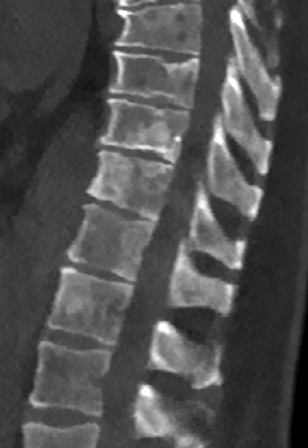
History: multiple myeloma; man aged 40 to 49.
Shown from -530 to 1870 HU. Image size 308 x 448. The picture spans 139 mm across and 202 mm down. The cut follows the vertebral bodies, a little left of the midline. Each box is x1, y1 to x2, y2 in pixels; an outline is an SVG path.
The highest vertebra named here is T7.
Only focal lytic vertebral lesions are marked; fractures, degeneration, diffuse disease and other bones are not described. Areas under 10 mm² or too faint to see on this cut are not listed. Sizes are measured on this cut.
Sagittal reconstruction of a spine CT, 40 keV virtual monoenergetic image; low-dose, no contrast.
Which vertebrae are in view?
The image shows T7 to L3.
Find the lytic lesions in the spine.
Focal lytic lesion, 8 mm, at x1=107 y1=299 x2=120 y2=315.